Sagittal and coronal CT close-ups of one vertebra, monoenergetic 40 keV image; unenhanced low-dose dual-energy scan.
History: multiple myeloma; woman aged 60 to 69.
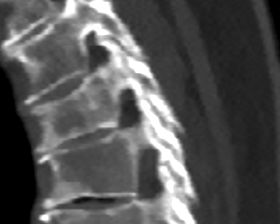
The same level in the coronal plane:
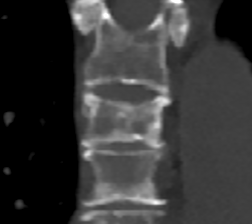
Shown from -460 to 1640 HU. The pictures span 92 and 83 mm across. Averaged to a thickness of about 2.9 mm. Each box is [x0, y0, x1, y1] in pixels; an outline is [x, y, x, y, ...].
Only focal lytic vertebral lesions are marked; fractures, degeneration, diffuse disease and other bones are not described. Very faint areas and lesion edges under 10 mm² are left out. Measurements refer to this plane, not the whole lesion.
Thoracic spine.
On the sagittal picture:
| Label | Size on this cut | Position |
|---|---|---|
| focal osteolytic lesion | 1.0 x 0.7 cm | [55, 111, 84, 132] |
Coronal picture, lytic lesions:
| Finding | Size | Location |
|---|---|---|
| focal osteolytic lesion | 0.8 x 0.4 cm | [134, 30, 156, 42] |
| focal osteolytic lesion | 0.7 x 0.5 cm | [94, 117, 112, 133] |
| focal osteolytic lesion | 0.5 x 0.4 cm | [134, 121, 147, 133] |
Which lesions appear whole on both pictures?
Sagittal [55, 111, 84, 132] matches coronal [94, 117, 112, 133]; AP 10 mm, transverse 6 mm, craniocaudal 7 mm.